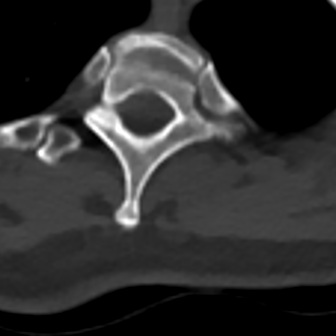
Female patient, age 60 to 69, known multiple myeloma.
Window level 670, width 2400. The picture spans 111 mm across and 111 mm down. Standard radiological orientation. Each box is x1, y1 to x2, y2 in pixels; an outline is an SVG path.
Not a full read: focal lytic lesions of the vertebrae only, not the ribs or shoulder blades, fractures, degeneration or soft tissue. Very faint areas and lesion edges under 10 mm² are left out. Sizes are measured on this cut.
Transverse CT image centered on the spine, monoenergetic 40 keV image; low-dose technique without contrast.
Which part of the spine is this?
The slice lies in the thoracic spine.
Levels in the slice: T1, T2 and T3.
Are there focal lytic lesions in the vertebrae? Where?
No lytic lesion is recorded on this cut.